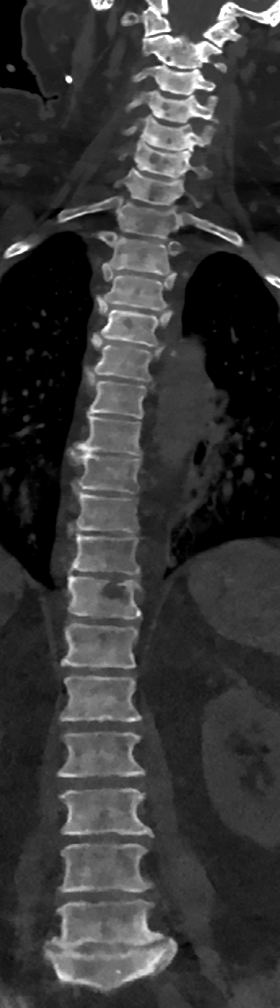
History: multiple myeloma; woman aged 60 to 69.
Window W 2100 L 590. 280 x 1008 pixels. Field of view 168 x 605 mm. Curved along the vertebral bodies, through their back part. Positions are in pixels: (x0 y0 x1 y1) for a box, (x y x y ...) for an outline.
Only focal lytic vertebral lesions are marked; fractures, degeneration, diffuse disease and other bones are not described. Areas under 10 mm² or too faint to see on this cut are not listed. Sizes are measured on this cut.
Coronal reconstruction of a spine CT, virtual monoenergetic reconstruction at 40 keV; low-dose, no contrast.
Levels shown: C1 to L5.
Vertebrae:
C1: (121 7 240 46)
C2: (142 35 226 72)
C3: (132 65 214 94)
C4: (127 90 215 122)
C5: (123 115 211 150)
C6: (119 139 211 177)
C7: (114 168 208 206)
T1: (117 203 180 238)
T2: (111 239 170 274)
T3: (106 275 167 310)
T4: (101 311 157 346)
T5: (95 345 151 381)
T6: (89 382 146 418)
T7: (77 417 141 454)
T8: (78 454 139 493)
T9: (77 494 138 532)
T10: (72 535 139 573)
T11: (68 576 139 618)
T12: (60 624 137 667)
L1: (59 677 141 721)
L2: (57 732 144 776)
L3: (59 789 152 835)
L4: (59 844 151 892)
L5: (52 900 162 947)
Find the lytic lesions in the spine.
0.5 x 0.4 cm lytic lesion, at (162 103 168 110).
0.7 x 0.6 cm lytic lesion, at (150 153 159 163).
1.1 x 0.6 cm lytic lesion, at (148 186 161 200).
0.8 x 0.5 cm lytic lesion, at (167 215 175 227).
0.7 x 0.5 cm lytic lesion, at (123 318 132 328).
0.6 x 0.4 cm lytic lesion, at (127 468 134 476).
0.9 x 0.5 cm lytic lesion, at (123 541 132 554).
1.6 x 1.2 cm lytic lesion, at (101 581 126 600).
0.8 x 0.4 cm lytic lesion, at (72 634 84 642).
0.5 x 0.4 cm lytic lesion, at (75 750 82 756).
1.1 x 0.7 cm lytic lesion, at (116 737 127 751).